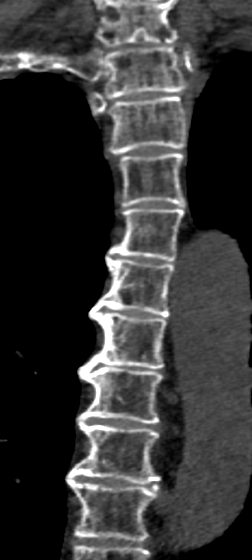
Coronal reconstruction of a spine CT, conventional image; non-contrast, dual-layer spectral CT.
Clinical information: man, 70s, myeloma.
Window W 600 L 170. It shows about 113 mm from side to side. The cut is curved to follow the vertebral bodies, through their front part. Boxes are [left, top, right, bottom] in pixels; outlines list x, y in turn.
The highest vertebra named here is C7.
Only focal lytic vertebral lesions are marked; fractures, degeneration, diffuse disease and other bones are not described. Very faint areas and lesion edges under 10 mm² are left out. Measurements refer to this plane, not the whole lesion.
Vertebrae in view: C7 to T10.
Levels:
C7: [95, 0, 177, 45]; T1: [105, 48, 185, 98]; T2: [109, 96, 186, 153]; T3: [120, 154, 184, 205]; T4: [110, 209, 182, 259]; T5: [96, 259, 173, 313]; T6: [80, 307, 166, 372]; T7: [81, 368, 161, 422]; T8: [70, 424, 158, 483]; T9: [70, 481, 156, 540]; T10: [75, 546, 148, 559]
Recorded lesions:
Osteolytic lesion, 8 mm, at [102, 7, 119, 21].
Osteolytic lesion, 6 mm, at [103, 31, 115, 41].
Osteolytic lesion, 8 mm, at [155, 27, 171, 40].
Osteolytic lesion, 5 mm, at [117, 78, 123, 88].
Osteolytic lesion, 7 mm, seen as 2 separate areas, of which the first was measured, [118, 57, 130, 68] and [152, 53, 160, 61].
Osteolytic lesion, 11 mm, at [166, 59, 178, 82].
Osteolytic lesion, 6 mm, at [141, 112, 147, 123].
Osteolytic lesion, 6 mm, at [155, 106, 167, 113].
Osteolytic lesion, 14 mm, at [128, 164, 143, 194].
Osteolytic lesion, 14 mm, at [151, 161, 165, 190].
Osteolytic lesion, 26 mm, outline [152, 214, 176, 215, 176, 220, 171, 226, 173, 233, 167, 240, 166, 246, 163, 249, 130, 249, 135, 238, 147, 240, 155, 234, 158, 234, 163, 238, 165, 237, 163, 230, 157, 230, 151, 222].
Osteolytic lesion, 5 mm, at [146, 284, 154, 294].
Osteolytic lesion, 11 mm, at [133, 337, 152, 359].
Osteolytic lesion, 21 mm, at [111, 373, 147, 414].
Osteolytic lesion, 20 mm, outline [112, 435, 125, 436, 124, 442, 117, 450, 117, 456, 121, 460, 127, 458, 132, 462, 134, 461, 138, 446, 143, 446, 143, 458, 137, 468, 132, 467, 127, 471, 124, 471, 119, 469, 113, 462, 100, 457, 101, 446].
Osteolytic lesion, 17 mm, at [102, 499, 132, 531].
Osteolytic lesion, partly visible, at [107, 552, 132, 559].